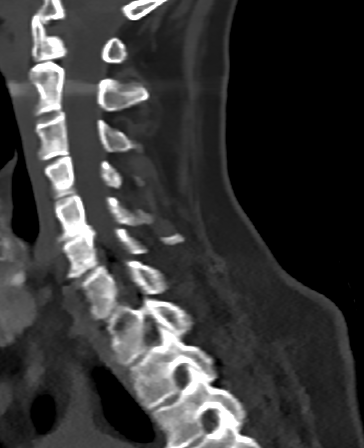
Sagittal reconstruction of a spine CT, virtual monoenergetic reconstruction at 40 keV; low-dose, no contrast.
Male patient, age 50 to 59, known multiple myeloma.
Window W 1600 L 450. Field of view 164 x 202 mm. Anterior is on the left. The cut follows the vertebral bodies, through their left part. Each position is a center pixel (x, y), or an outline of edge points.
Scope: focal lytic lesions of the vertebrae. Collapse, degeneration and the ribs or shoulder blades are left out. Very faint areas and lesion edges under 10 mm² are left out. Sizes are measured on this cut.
Levels shown: C1 to T4.
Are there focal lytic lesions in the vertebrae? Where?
Lytic lesion, 9 mm, at center (122, 322).
Total: one lytic lesion.